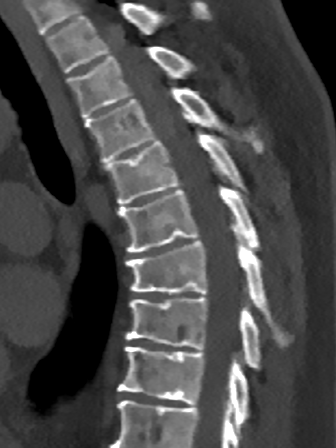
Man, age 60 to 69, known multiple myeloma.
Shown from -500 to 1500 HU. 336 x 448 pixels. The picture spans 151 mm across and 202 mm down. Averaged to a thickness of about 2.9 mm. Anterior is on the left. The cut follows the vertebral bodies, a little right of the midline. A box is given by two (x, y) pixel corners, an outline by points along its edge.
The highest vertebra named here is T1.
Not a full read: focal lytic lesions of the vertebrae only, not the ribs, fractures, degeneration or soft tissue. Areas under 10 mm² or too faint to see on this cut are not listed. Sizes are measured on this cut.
Spine CT, sagittal reformat, monoenergetic 40 keV image; non-contrast, dual-layer spectral CT.
Levels shown: T1 to T10.
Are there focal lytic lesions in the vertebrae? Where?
Lytic lesion, 9 x 7 mm, at (121, 113)-(140, 129).
Lytic lesion, 7 x 3 mm, at (178, 325)-(185, 340).
Lytic lesion, 14 x 8 mm, at (134, 353)-(157, 380).
Lytic lesion, 10 x 5 mm, at (150, 423)-(161, 443).